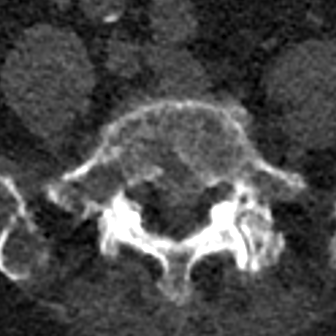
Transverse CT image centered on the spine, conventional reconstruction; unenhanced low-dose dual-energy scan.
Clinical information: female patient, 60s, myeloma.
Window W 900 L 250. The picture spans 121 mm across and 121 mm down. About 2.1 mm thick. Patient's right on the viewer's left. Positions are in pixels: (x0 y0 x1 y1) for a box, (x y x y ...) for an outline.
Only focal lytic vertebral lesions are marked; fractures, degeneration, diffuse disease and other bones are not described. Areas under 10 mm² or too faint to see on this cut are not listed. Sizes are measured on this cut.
The slice lies in the lumbar spine.
This is L5.
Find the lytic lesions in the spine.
22 mm focal osteolytic lesion, in 2 parts (size of the first), outline (146 138 159 138 168 141 176 159 189 167 191 175 180 184 171 178 164 178 165 171 141 155 146 150 144 145) and outline (109 166 115 166 124 179 112 186 96 179 94 181 95 186 91 186 80 195 79 200 83 209 75 208 73 206 75 202 71 199 75 191 72 189 65 192 64 189 71 182 86 181 90 174 100 167 107 168).
6 mm focal osteolytic lesion, at (123 122 137 132).
9 mm focal osteolytic lesion, at (203 119 221 143).